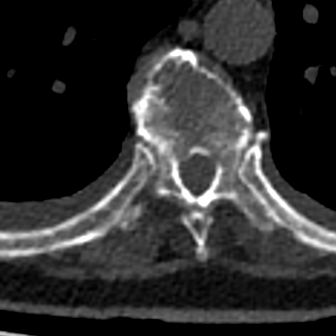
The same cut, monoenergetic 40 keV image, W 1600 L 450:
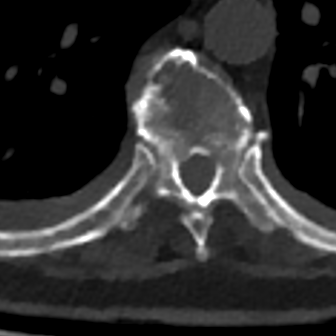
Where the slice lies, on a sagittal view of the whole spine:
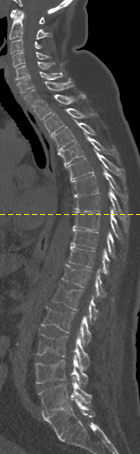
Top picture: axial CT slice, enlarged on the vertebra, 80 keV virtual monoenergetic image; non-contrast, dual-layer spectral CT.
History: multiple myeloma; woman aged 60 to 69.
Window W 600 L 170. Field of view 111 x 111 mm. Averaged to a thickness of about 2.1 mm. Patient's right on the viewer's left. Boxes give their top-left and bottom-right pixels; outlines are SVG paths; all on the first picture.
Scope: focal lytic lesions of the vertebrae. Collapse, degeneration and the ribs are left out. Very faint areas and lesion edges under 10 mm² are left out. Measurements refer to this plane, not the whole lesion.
Levels in the slice: T7 and T8.
T8 lies at x1=124 y1=50 x2=272 y2=229.
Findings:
Lytic lesion, 23 x 16 mm, outline M168 61L178 67L188 64L194 72L209 82L198 93L195 102L197 117L185 129L173 125L174 107L167 102L161 92L172 79L166 74L156 79V73Z.
Summary: one lytic lesion.